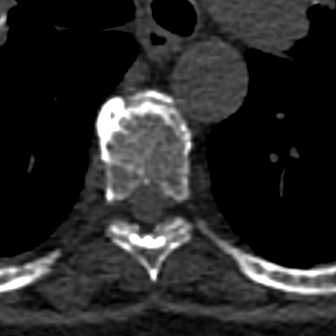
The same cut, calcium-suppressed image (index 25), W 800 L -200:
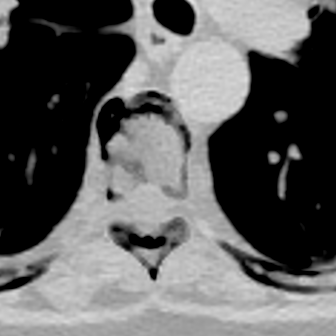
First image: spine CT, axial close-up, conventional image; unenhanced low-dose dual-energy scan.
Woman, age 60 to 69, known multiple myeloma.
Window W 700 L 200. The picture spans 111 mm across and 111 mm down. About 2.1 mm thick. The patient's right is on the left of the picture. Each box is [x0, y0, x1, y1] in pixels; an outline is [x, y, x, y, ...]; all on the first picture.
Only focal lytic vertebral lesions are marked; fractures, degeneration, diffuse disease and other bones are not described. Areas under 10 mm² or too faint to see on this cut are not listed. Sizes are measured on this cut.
Thoracic spine.
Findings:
| Finding | Size | Location |
|---|---|---|
| osteolytic lesion | 8 x 4 mm | [113, 165, 126, 190] |
| osteolytic lesion | 7 x 4 mm | [162, 125, 178, 144] |